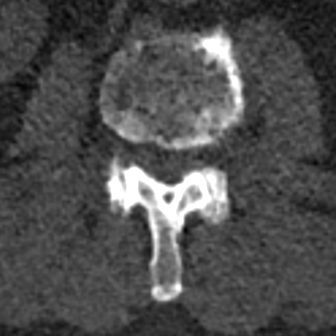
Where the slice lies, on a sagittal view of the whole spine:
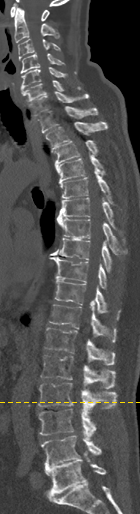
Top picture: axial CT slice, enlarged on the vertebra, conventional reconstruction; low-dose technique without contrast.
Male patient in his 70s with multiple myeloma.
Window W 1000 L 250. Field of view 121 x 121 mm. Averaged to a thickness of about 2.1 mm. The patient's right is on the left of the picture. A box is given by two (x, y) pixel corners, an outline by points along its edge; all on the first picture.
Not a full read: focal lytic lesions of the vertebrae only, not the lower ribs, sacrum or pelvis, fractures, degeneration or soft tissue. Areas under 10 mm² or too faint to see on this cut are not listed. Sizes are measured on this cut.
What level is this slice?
The slice cuts parts of L2 and L3.
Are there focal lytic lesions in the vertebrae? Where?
- Lytic lesion, 7 x 6 mm, at (114, 93)-(129, 110).
- Lytic lesion, 6 x 4 mm, at (143, 46)-(156, 61).